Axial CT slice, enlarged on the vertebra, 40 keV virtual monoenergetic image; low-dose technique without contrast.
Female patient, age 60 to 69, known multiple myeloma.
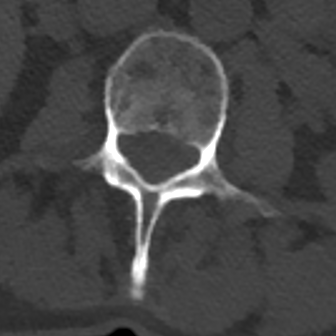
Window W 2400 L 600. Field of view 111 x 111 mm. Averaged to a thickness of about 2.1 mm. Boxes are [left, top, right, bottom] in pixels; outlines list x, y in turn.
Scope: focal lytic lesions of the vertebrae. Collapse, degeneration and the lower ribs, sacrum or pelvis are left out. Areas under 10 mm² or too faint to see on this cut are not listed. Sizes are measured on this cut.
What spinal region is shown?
The slice lies in the lumbar spine.
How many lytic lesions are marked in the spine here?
Two lytic lesions.
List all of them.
6 by 4 mm lytic lesion, at [118, 95, 129, 111].
8 by 5 mm lytic lesion, at [129, 62, 154, 78].